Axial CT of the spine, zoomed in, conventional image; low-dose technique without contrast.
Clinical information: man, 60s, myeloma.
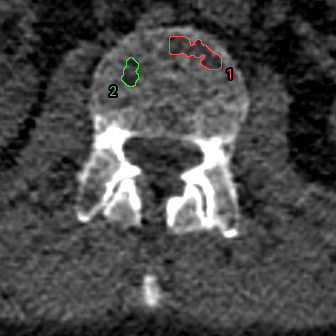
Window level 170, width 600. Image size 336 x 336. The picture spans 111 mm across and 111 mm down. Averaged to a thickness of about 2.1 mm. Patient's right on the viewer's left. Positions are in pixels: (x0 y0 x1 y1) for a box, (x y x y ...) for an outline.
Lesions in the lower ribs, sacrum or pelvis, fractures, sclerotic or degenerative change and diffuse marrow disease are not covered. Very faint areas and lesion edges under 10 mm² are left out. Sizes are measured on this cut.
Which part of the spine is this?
Lumbar spine.
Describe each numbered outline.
1. Focal lytic lesion, 1.9 x 0.8 cm, outline (171 37 184 37 190 46 199 40 203 46 220 58 220 66 209 68 203 65 201 61 205 57 204 54 187 55 182 51 171 53); about 10 HU inside.
2. Focal lytic lesion, 0.9 x 0.5 cm, at (122 58 137 85).